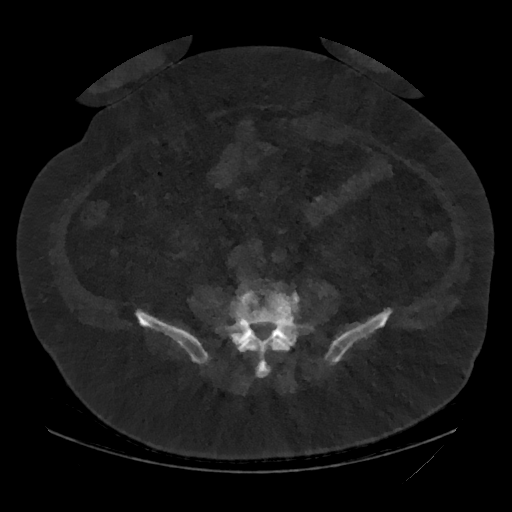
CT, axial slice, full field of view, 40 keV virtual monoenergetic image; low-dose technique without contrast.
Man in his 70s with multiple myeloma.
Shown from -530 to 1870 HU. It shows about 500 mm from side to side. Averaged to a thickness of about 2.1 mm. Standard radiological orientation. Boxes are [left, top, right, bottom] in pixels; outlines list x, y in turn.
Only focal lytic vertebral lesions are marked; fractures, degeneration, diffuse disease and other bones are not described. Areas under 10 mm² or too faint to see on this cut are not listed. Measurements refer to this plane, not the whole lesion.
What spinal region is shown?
The slice lies in the lumbar spine.
Vertebra: [216, 292, 313, 363].
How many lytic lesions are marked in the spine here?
No lytic lesion is recorded on this cut.